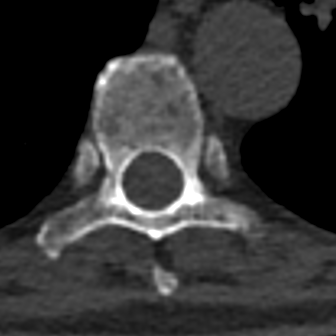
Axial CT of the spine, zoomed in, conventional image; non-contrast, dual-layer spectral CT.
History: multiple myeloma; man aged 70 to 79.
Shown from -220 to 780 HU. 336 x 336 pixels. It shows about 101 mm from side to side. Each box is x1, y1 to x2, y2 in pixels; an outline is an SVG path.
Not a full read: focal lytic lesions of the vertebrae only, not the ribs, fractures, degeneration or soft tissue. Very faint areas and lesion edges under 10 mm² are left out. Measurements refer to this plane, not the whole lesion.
Thoracic spine.
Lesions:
8 mm lytic lesion, at x1=99 y1=111 x2=118 y2=135.
5 mm lytic lesion, at x1=152 y1=72 x2=163 y2=86.
5 mm lytic lesion, at x1=163 y1=102 x2=180 y2=115.